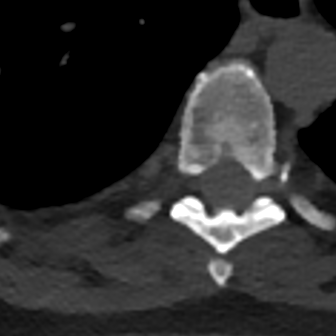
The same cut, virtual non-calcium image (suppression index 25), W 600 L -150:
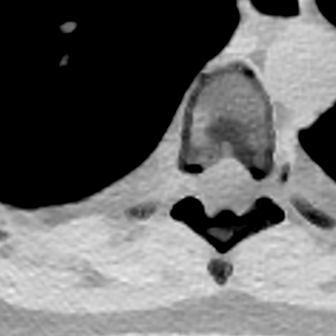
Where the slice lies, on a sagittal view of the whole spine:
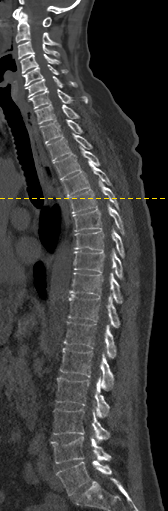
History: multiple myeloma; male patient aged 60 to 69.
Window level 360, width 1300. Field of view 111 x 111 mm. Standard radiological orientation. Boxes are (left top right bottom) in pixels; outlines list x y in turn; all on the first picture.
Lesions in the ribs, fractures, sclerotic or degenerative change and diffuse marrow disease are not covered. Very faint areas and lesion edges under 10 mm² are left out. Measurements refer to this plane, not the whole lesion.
Top picture: transverse CT image centered on the spine, virtual monoenergetic reconstruction at 40 keV; unenhanced low-dose dual-energy scan.
Levels in the slice: T5 and T6.
Vertebra: (170 64 283 252).
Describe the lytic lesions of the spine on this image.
No lytic lesion was outlined on this cut.